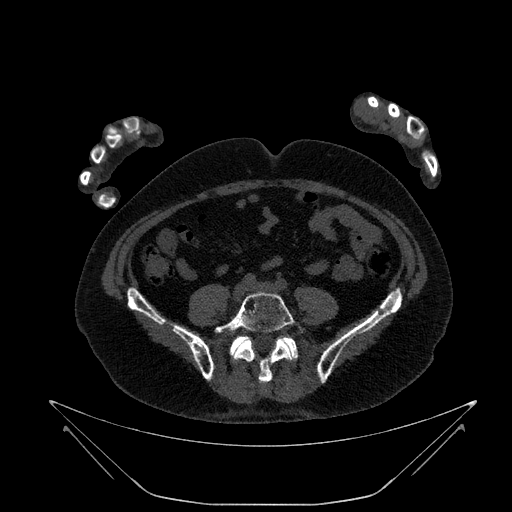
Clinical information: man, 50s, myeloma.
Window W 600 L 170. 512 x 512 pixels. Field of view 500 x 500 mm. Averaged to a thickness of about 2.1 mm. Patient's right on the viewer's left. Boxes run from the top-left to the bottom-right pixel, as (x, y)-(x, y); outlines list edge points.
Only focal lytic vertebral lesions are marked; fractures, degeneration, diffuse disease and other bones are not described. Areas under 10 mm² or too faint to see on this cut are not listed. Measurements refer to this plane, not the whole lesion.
CT, axial slice, full field of view, monoenergetic 80 keV image; low-dose, no contrast.
Region: lumbar spine.
This is L5.
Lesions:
12 by 10 mm lytic lesion, at (244, 299)-(254, 310). Lytic lesion, 6 by 5 mm, at (285, 316)-(289, 321).
Total: two lytic lesions. The largest measures 12 by 10 mm.